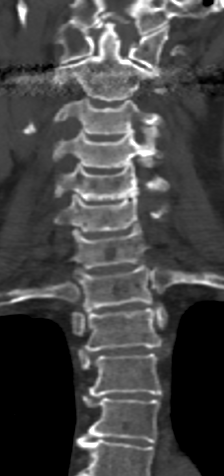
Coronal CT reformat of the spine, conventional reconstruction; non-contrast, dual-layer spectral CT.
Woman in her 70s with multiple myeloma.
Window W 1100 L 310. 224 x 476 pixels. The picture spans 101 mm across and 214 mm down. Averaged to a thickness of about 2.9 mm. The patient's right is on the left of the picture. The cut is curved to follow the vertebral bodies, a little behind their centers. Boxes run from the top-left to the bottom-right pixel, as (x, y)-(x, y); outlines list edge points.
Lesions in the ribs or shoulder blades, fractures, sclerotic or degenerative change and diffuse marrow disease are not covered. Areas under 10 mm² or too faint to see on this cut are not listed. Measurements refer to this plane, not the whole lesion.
Vertebrae in view: C1 to T5.
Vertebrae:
C1: (56, 20)-(182, 72)
C2: (51, 23)-(165, 100)
C3: (55, 99)-(160, 134)
C4: (53, 127)-(158, 167)
C5: (55, 160)-(169, 200)
C6: (53, 194)-(165, 231)
C7: (72, 224)-(145, 268)
T1: (75, 265)-(152, 311)
T2: (85, 308)-(161, 351)
T3: (90, 354)-(162, 396)
T4: (83, 398)-(160, 441)
T5: (78, 441)-(154, 475)
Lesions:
- Lytic lesion, 1.2 x 0.8 cm, at (64, 27)-(84, 52).
- Lytic lesion, 0.6 x 0.4 cm, at (74, 173)-(84, 184).
- Lytic lesion, 0.6 x 0.5 cm, at (105, 248)-(115, 259).